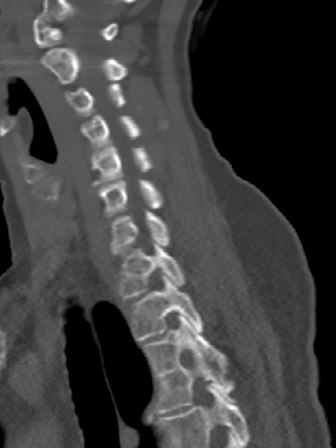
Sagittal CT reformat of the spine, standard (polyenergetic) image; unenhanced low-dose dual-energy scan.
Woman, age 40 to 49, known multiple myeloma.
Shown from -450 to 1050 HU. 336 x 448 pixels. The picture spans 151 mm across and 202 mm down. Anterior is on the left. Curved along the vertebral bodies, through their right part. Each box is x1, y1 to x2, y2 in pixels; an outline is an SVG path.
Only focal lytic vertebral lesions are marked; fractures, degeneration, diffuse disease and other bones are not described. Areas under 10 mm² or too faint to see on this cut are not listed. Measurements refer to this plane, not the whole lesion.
The image shows C1 to T5.
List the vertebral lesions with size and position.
| Finding | Size | Location |
|---|---|---|
| focal lytic lesion | 7 x 4 mm | x1=56 y1=55 x2=66 y2=68 |
| focal lytic lesion | 5 x 4 mm | x1=108 y1=190 x2=118 y2=198 |
| focal lytic lesion | 6 x 3 mm | x1=136 y1=321 x2=143 y2=334 |
| focal lytic lesion | 7 x 5 mm | x1=176 y1=420 x2=189 y2=432 |